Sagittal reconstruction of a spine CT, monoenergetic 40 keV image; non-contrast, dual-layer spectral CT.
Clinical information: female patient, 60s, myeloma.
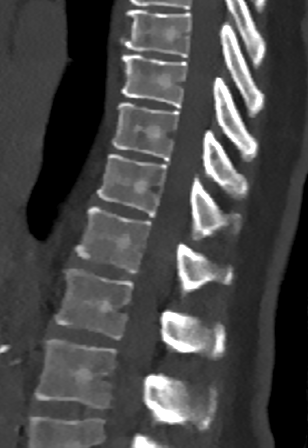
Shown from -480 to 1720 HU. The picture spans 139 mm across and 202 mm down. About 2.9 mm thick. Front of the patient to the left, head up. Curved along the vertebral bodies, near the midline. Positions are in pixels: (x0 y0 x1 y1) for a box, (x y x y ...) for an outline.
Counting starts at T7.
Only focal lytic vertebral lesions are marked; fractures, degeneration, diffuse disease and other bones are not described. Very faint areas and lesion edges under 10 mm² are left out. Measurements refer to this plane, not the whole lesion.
Levels shown: T7 to L3.
Spine lesions on this image:
No lytic lesion is recorded on this cut.